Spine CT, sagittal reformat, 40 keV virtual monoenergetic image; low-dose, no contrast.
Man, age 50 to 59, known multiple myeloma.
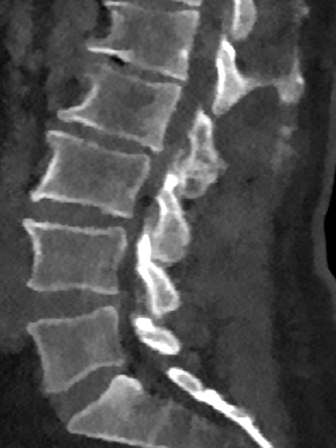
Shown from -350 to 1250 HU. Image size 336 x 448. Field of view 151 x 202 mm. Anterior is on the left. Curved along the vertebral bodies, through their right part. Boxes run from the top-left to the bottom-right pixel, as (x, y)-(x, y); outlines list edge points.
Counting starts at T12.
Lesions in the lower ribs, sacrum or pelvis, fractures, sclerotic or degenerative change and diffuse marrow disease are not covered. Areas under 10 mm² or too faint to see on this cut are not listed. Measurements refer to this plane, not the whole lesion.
Levels shown: T12 to L5.
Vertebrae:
T12: (178, 0)-(306, 38); L1: (88, 2)-(301, 114); L2: (57, 65)-(288, 196); L3: (31, 132)-(189, 261); L4: (23, 219)-(178, 316); L5: (27, 307)-(180, 391)
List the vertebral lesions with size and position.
No lytic lesion is recorded on this cut.